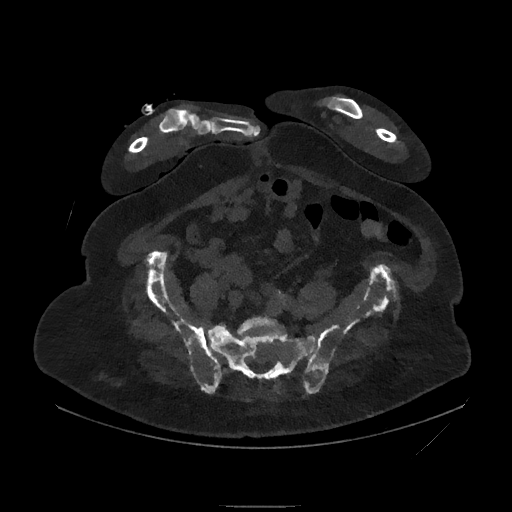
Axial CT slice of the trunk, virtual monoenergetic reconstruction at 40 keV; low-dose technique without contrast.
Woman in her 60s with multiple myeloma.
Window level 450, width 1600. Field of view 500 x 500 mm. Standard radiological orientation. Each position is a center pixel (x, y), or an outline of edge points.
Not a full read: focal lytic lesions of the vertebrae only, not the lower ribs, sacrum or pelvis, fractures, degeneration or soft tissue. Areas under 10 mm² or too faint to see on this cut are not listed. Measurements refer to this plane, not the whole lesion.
The slice lies in the lumbar spine.
The slice passes through L5.
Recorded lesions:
No lytic lesion is recorded on this cut.